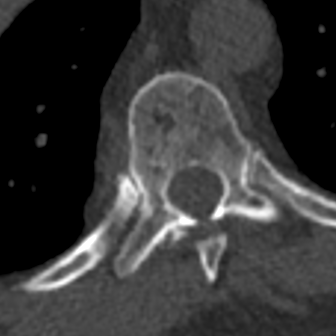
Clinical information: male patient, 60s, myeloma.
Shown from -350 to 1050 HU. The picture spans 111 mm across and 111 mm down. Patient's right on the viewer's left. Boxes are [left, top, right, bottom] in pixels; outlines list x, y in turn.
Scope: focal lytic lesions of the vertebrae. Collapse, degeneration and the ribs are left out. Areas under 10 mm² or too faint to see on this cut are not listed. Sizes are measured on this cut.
Spine CT, axial close-up, standard (polyenergetic) image; low-dose, no contrast.
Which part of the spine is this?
Region: thoracic spine.
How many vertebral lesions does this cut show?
Two focal osteolytic lesions.
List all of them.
6 x 5 mm focal osteolytic lesion, at [156, 113, 172, 131].
7 x 4 mm focal osteolytic lesion, at [215, 128, 231, 144].